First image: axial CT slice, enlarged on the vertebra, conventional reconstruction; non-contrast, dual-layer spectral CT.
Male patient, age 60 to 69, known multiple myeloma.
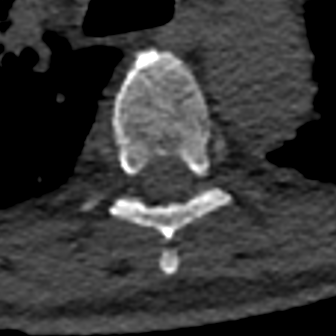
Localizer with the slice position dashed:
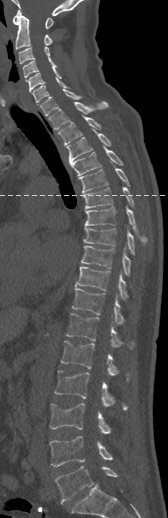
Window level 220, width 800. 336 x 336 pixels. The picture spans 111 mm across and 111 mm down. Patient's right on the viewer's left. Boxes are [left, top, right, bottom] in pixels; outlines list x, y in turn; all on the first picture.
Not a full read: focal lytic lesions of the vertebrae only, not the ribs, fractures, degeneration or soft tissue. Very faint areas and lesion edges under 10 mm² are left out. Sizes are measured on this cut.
The slice cuts parts of T5 and T6.
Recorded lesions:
8 by 6 mm focal osteolytic lesion, in 2 parts (size of the first), [158, 135, 182, 154] and [124, 123, 147, 140]. Focal osteolytic lesion, 4 by 3 mm, at [201, 120, 209, 131].
Total: two focal osteolytic lesions. Largest: 8 by 6 mm.